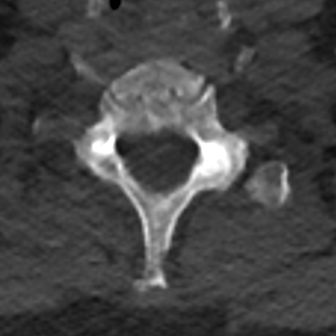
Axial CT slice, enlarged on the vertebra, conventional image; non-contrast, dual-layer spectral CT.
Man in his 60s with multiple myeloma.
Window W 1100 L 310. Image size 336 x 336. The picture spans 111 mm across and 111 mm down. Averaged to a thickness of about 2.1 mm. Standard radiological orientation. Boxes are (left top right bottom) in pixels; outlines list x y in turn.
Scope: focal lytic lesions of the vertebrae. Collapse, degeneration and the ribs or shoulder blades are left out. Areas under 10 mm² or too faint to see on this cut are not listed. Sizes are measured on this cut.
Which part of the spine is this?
Cervical and thoracic spine.
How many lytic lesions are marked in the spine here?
No lytic lesion was outlined on this cut.